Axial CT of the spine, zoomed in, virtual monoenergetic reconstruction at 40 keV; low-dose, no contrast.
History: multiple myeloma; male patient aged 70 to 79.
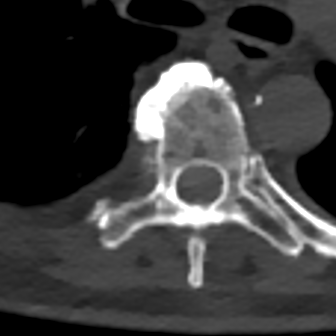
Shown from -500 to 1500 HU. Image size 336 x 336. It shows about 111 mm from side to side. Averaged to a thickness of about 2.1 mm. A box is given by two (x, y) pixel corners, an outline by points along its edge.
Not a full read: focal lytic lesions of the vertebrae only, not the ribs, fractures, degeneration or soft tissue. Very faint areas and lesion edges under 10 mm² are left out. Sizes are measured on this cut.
The slice lies in the thoracic spine.
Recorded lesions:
Lytic lesion, 0.6 x 0.4 cm, at (206, 96)-(220, 112). Lytic lesion, 0.6 x 0.4 cm, at (210, 125)-(225, 136).
Summary: two lytic lesions.